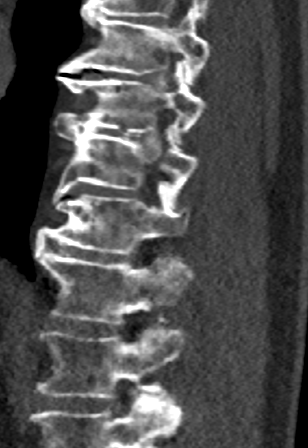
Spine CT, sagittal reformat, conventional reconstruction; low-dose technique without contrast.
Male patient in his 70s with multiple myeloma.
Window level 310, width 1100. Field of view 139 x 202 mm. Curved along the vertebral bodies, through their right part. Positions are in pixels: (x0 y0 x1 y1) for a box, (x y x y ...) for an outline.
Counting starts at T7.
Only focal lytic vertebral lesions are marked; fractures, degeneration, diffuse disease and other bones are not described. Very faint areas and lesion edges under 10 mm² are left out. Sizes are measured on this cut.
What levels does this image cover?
Vertebrae in view: T7 to L2.
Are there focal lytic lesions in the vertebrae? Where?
Osteolytic lesion, partly visible, at (136 0 163 11).
Osteolytic lesion, 8 x 5 mm, at (153 49 163 64).
Osteolytic lesion, 7 x 4 mm, at (66 167 76 181).
Osteolytic lesion, 5 x 3 mm, at (90 165 96 175).
Osteolytic lesion, 7 x 5 mm, at (75 418 89 428).